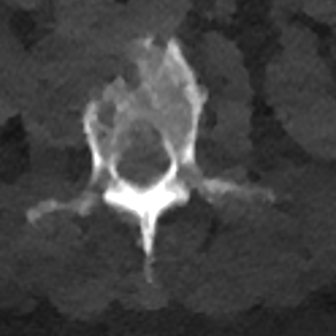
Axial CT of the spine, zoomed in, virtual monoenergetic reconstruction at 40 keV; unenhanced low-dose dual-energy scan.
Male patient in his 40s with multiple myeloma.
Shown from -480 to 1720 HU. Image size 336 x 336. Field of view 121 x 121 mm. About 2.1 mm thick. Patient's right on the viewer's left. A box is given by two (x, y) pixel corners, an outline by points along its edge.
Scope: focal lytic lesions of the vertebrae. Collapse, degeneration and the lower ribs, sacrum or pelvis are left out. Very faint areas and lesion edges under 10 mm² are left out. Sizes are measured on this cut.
Region: lumbar spine.
Recorded lesions:
Lytic lesion, 20 x 14 mm, in 2 parts (size of the first), outline (117, 55) (127, 56) (136, 65) (140, 82) (136, 89) (128, 89) (124, 79) (117, 76) (110, 83) (102, 86) (102, 98) (96, 100) (92, 96) (92, 83) (101, 71) (113, 67) and (97, 102)-(115, 127).
Summary: one lytic lesion.